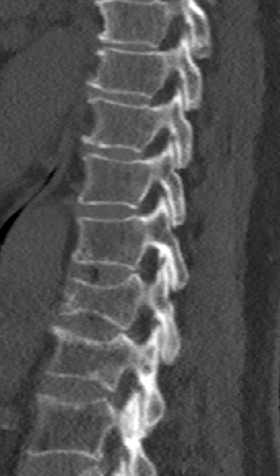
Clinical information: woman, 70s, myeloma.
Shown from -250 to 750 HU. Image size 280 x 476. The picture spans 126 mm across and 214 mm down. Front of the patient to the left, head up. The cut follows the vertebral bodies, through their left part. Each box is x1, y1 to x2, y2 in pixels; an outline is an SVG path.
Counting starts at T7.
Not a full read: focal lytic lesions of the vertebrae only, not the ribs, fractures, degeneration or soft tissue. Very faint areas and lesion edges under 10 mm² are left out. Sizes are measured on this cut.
Sagittal reconstruction of a spine CT, 120 keV virtual monoenergetic image; low-dose, no contrast.
Vertebrae in view: T7 to L3.
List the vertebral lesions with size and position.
5 by 4 mm osteolytic lesion, at x1=39 y1=439 x2=47 y2=449.